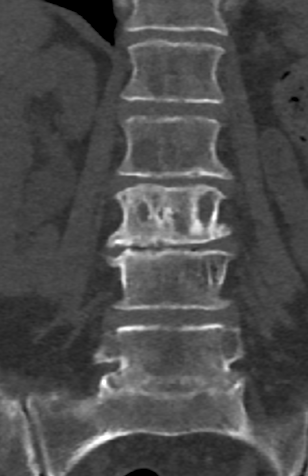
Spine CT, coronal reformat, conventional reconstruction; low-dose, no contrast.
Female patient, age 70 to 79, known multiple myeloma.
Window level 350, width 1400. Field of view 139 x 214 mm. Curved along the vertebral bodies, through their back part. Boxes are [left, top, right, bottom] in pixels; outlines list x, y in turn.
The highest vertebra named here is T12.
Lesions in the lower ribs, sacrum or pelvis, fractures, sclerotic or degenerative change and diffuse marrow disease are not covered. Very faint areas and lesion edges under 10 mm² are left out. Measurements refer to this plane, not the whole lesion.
Vertebrae in view: T12 to L5.
Findings:
11 mm osteolytic lesion, at [148, 70, 164, 94]; attenuation near 40 HU.
18 mm osteolytic lesion, in 2 parts (size of the first), [132, 138, 162, 170] and [165, 144, 175, 170]; attenuation near 40 HU.
12 mm osteolytic lesion, in 2 parts (size of the first), [200, 196, 212, 220] and [176, 218, 188, 231]; attenuation near 40 HU.
10 mm osteolytic lesion, at [222, 332, 235, 352]; attenuation near 30 HU.